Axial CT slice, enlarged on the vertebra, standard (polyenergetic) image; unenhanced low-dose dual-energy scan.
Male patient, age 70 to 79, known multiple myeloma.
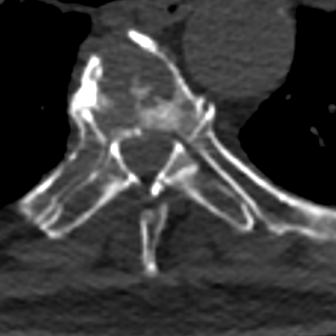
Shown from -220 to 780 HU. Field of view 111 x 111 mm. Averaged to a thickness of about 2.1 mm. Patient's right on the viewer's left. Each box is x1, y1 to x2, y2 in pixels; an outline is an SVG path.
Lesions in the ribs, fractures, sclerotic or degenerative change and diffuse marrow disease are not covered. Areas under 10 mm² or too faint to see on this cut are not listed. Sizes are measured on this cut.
Region: thoracic spine.
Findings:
Focal lytic lesion, 28 x 20 mm, outline M110 40H129L149 57L162 61L172 77V97L147 98L152 85L137 76L131 80L128 89L130 107H121L109 93L103 92L105 48Z.
Total: one focal lytic lesion.